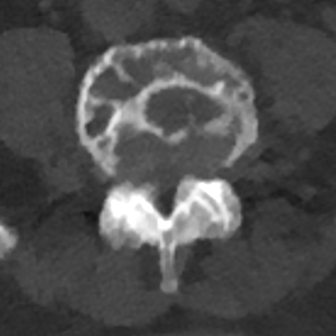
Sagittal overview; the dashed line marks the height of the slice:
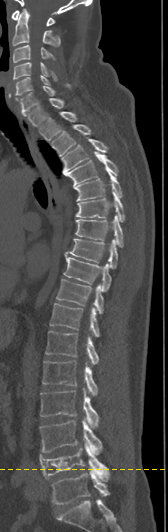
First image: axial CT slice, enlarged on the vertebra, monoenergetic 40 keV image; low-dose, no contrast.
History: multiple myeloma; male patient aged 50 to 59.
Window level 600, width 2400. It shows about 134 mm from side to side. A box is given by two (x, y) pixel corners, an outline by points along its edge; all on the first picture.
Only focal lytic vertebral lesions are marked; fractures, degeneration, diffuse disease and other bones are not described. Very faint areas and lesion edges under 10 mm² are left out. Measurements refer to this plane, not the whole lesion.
Levels in the slice: L4 and L5.
The vertebra's cross-section is at (77, 38)-(257, 291).
Findings:
[{"label": "focal osteolytic lesion", "size": "13 mm", "location": "(87, 106)-(110, 135)"},
{"label": "focal osteolytic lesion", "size": "38 mm", "location": "outline (156, 53) (178, 55) (179, 67) (174, 69) (162, 60) (153, 62) (152, 80) (141, 84) (139, 91) (127, 98) (107, 98) (102, 93) (92, 90) (97, 77) (109, 68) (120, 82) (134, 84) (135, 79) (124, 68) (124, 60) (149, 58)"}]